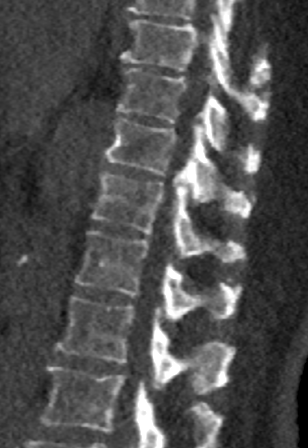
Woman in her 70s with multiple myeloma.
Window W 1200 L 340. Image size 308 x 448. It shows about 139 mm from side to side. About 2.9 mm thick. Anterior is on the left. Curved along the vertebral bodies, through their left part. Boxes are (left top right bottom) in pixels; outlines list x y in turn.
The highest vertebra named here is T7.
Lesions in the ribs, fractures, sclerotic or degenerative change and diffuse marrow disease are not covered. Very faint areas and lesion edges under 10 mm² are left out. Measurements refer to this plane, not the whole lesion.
Sagittal reconstruction of a spine CT, conventional image; low-dose technique without contrast.
The image shows T7 to L3.
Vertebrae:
T7: (129 0 269 81); T8: (121 19 269 120); T9: (118 68 260 174); T10: (105 119 252 219); T11: (92 174 245 263); T12: (75 231 241 319); L1: (57 298 234 391); L2: (40 366 221 447); L3: (25 442 104 447)
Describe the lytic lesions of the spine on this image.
| Label | Size on this cut | Position |
|---|---|---|
| lytic lesion | 16 x 8 mm | outline (151 135 154 136 143 148 144 153 140 154 138 158 127 157 125 151 129 142 136 140 141 136 148 137) |